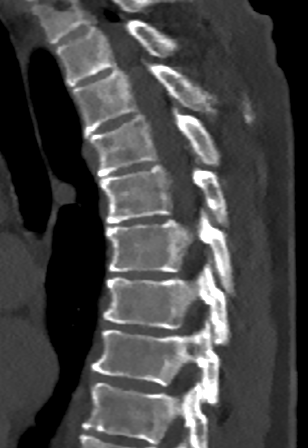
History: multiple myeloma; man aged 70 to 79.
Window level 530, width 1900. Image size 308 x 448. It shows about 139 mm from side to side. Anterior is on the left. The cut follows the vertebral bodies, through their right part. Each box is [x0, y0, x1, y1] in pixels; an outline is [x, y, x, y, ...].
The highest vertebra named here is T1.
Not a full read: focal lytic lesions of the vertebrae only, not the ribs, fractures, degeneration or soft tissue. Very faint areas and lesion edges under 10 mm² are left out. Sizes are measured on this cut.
Sagittal reconstruction of a spine CT, monoenergetic 40 keV image; low-dose technique without contrast.
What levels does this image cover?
The image shows T1 to T10.
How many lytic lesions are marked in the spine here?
Two focal lytic lesions.
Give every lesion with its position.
- Partly shown focal lytic lesion, at [52, 0, 70, 11].
- 0.4 x 0.3 cm focal lytic lesion, at [102, 139, 111, 146].